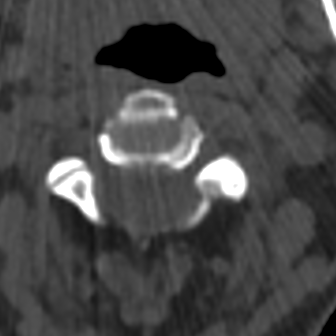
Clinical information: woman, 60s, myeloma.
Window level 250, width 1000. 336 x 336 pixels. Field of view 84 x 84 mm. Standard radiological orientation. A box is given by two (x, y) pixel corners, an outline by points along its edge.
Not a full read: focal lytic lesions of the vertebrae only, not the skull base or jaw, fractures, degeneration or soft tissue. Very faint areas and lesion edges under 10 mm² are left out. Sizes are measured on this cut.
Transverse CT image centered on the spine, standard (polyenergetic) image; low-dose technique without contrast.
Region: cervical spine.
Levels in the slice: C2 and C3.
Spine lesions on this image:
No lytic lesion was outlined on this cut.